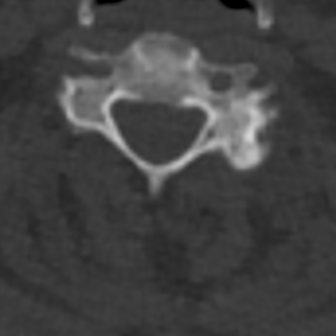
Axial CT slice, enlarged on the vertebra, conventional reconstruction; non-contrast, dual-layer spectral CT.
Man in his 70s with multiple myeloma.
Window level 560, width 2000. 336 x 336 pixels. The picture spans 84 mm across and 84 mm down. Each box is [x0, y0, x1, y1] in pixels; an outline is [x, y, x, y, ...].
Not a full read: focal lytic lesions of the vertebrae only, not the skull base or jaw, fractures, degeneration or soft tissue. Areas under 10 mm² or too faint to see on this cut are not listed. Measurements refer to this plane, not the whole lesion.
The slice lies in the cervical spine.
The slice passes through C4.
C4 lies at [59, 32, 276, 190].
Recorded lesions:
No lytic lesion is recorded on this cut.